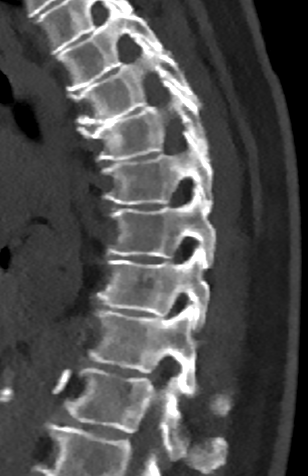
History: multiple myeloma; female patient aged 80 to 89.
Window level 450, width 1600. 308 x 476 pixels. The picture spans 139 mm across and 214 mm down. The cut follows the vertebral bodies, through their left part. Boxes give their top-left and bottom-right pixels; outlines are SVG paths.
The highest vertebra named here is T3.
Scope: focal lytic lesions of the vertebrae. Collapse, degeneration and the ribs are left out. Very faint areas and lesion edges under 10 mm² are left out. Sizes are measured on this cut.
Spine CT, sagittal reformat, 40 keV virtual monoenergetic image; low-dose, no contrast.
Levels shown: T3 to L1.
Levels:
T3: x1=25 y1=0 x2=53 y2=15; T4: x1=37 y1=0 x2=132 y2=52; T5: x1=58 y1=3 x2=163 y2=89; T6: x1=71 y1=44 x2=196 y2=124; T7: x1=79 y1=82 x2=207 y2=159; T8: x1=104 y1=134 x2=213 y2=210; T9: x1=108 y1=191 x2=215 y2=266; T10: x1=97 y1=249 x2=209 y2=327; T11: x1=90 y1=306 x2=229 y2=413; T12: x1=66 y1=369 x2=227 y2=474; L1: x1=37 y1=424 x2=160 y2=475
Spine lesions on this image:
Lytic lesion, 6 by 4 mm, at x1=139 y1=279 x2=152 y2=287.
Total: one lytic lesion.